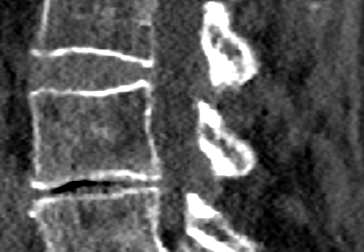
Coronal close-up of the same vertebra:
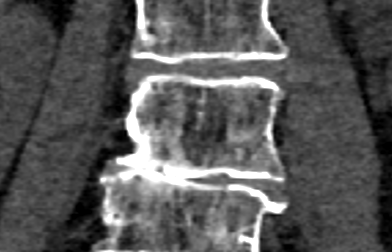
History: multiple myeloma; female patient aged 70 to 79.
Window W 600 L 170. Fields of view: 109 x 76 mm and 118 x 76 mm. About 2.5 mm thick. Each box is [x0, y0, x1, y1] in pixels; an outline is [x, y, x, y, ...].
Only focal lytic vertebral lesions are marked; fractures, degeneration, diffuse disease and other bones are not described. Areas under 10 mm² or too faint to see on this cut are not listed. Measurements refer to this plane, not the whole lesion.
Two enlarged CT reformats of a vertebra, sagittal then coronal, standard (polyenergetic) image; low-dose, no contrast.
Lumbar spine.
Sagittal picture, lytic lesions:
0.6 x 0.5 cm focal lytic lesion, at [42, 104, 59, 120]. Focal lytic lesion, 2.1 x 1.0 cm, at [113, 90, 145, 156].
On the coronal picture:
0.8 x 0.5 cm focal lytic lesion, at [152, 100, 170, 123]. 2.4 x 1.4 cm focal lytic lesion, at [180, 88, 225, 165]. Focal lytic lesion, 0.7 x 0.5 cm, at [119, 226, 136, 249].
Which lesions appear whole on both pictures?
Sagittal [113, 90, 145, 156] matches coronal [180, 88, 225, 165]; AP 10 mm, transverse 14 mm, craniocaudal 23 mm.